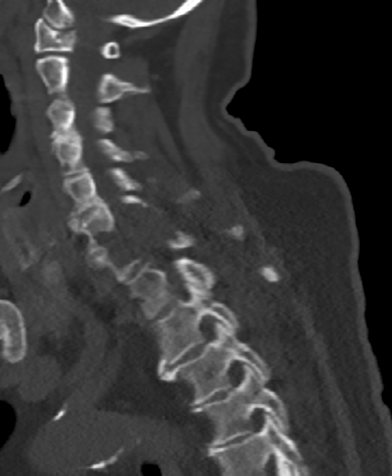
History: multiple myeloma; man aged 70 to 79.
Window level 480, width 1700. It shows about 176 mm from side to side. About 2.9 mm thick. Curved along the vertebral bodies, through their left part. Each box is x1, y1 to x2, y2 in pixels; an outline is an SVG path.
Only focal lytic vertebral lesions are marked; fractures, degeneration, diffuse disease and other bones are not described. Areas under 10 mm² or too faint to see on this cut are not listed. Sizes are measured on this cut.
Sagittal CT reformat of the spine, standard (polyenergetic) image; unenhanced low-dose dual-energy scan.
Levels shown: C1 to T5.
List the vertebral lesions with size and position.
24 x 14 mm focal osteolytic lesion, outline M116 227H122L124 229L125 235L131 240L132 250L143 256L132 259L122 267H118L115 264L110 257L109 250L100 245L95 237L100 231L108 233L115 232Z. 4 x 2 mm focal osteolytic lesion, at x1=144 y1=274 x2=153 y2=279. 8 x 4 mm focal osteolytic lesion, at x1=204 y1=364 x2=215 y2=378.
In all, three focal osteolytic lesions on this image. Largest: 24 x 14 mm.